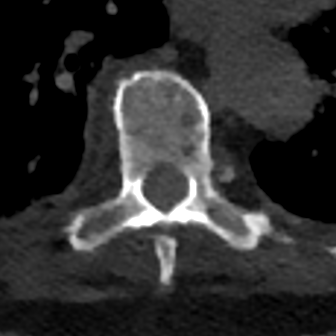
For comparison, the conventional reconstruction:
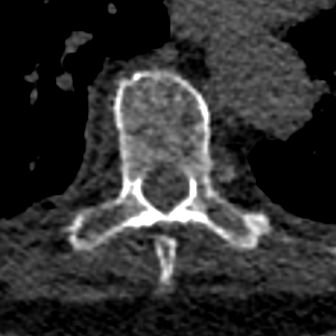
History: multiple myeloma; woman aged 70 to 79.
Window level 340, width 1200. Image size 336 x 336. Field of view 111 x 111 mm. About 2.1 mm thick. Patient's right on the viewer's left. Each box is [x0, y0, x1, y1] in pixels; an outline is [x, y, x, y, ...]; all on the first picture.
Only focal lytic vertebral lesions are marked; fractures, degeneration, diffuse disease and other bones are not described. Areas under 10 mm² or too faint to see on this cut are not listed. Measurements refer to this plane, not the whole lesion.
Top picture: axial CT of the spine, zoomed in, monoenergetic 40 keV image; unenhanced low-dose dual-energy scan.
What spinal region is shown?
Thoracic spine.
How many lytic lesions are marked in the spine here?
One lytic lesion.
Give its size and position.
0.5 x 0.4 cm lytic lesion, at [181, 113, 194, 126].